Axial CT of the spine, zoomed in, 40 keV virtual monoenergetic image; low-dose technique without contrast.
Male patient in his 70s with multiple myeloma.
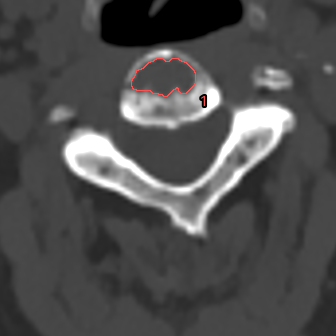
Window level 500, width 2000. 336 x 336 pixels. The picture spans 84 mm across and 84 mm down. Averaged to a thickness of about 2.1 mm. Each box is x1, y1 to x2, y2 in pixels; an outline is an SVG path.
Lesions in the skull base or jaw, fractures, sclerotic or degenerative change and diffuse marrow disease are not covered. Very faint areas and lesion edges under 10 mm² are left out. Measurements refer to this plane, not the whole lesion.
Region: cervical spine.
Vertebra: x1=51 y1=47 x2=295 y2=236.
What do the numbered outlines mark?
1. 16 mm lytic lesion, at x1=132 y1=59 x2=194 y2=95.